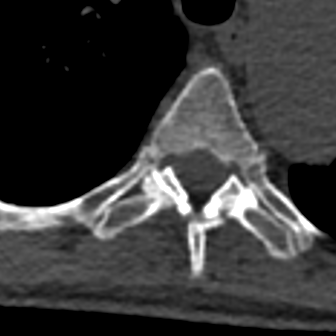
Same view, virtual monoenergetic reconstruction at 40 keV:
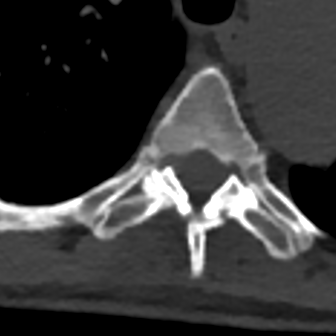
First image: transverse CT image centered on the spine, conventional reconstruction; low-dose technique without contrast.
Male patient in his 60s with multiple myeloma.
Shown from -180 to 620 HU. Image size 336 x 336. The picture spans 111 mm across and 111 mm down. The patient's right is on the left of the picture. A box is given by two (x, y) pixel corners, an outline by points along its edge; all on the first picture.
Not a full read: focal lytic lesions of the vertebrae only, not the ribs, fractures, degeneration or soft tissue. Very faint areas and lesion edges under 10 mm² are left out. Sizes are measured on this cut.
Thoracic spine.
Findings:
No focal lytic lesion is marked on this image.